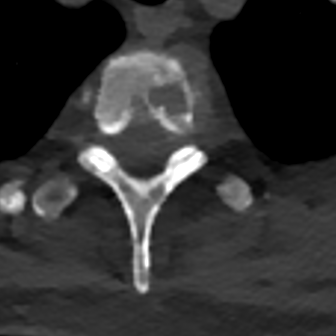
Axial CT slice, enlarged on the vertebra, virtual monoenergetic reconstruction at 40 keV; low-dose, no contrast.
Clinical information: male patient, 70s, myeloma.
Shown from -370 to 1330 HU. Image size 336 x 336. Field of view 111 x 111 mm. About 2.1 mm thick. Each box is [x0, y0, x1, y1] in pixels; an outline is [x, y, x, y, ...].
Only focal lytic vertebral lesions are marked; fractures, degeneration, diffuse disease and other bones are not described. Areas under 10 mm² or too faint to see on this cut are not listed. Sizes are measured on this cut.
Region: thoracic spine.
Vertebra: [80, 54, 206, 289].
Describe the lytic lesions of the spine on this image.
Focal osteolytic lesion, 13 by 11 mm, at [148, 80, 185, 115].
Total: one focal osteolytic lesion.